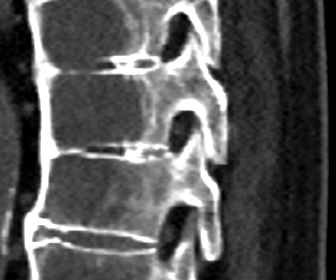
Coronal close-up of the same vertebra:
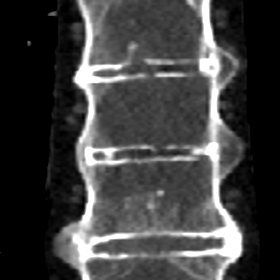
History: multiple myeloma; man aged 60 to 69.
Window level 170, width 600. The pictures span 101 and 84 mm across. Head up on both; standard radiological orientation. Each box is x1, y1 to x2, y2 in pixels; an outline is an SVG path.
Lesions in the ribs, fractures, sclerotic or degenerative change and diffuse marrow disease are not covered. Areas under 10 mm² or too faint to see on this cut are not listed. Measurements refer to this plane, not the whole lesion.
Sagittal and coronal CT close-ups of one vertebra, conventional image; low-dose, no contrast.
Region: thoracic spine.
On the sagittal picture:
Lytic lesion, partly visible, outline M51 0H112L122 12V24L128 31L125 48L95 61H52L45 46L42 13V7Z; mean about 20 HU.
Lytic lesion, 3.0 x 2.2 cm, outline M84 72L118 74L135 84L141 105L137 139H98L88 145H61L55 139L51 113L55 81L61 75Z; mean about 20 HU.
Lytic lesion, 2.6 x 2.0 cm, outline M69 154L112 162L115 173L109 178V190L102 203L105 208H115L111 223H105L106 218H94L85 224L79 218L65 217L48 198L55 159Z; mean about 30 HU.
Lytic lesion, partly visible, at x1=42 y1=249 x2=148 y2=279; mean about 40 HU.
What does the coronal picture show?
Lytic lesion, partly visible, outline M113 0H185L202 19L195 62L145 56L137 63L134 57L138 47L133 41L127 46L126 58L115 61L105 30V13Z; mean about 20 HU.
Lytic lesion, 3.6 x 2.1 cm, outline M195 74L208 80V115L200 144L171 142L159 148L116 146L105 140L95 106L113 83Z; mean about 20 HU.
Lytic lesion, 3.5 x 2.0 cm, outline M201 155L208 158L212 191L200 197L195 207L188 208L185 219L178 225L177 206L170 203L161 188L145 191L139 184L137 193L132 191L119 202L112 196H99L107 167L197 161Z; mean about 20 HU.
Lytic lesion, partly visible, at x1=86 y1=257 x2=193 y2=279; mean about 40 HU.
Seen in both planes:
Sagittal x1=51 y1=72 x2=141 y2=145 matches coronal x1=95 y1=74 x2=208 y2=148; AP 27 mm, transverse 34 mm, craniocaudal 22 mm.
Sagittal x1=48 y1=154 x2=115 y2=224 matches coronal x1=99 y1=155 x2=212 y2=225; AP 20 mm, transverse 34 mm, craniocaudal 21 mm.